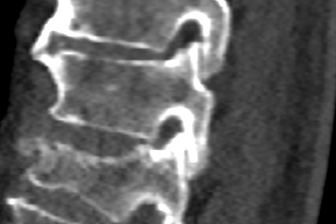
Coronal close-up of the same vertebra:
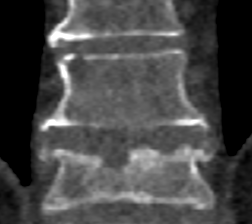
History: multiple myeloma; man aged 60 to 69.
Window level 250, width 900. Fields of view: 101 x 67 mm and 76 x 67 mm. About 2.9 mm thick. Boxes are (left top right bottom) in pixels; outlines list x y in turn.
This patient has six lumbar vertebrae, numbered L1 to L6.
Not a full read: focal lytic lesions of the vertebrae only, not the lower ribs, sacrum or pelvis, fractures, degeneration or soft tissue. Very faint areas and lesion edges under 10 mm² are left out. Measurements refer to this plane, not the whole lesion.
Two enlarged CT reformats of a vertebra, sagittal then coronal, standard (polyenergetic) image; low-dose technique without contrast.
The pictures show the thoracic and lumbar spine.
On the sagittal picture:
Lytic lesion, 9 mm, outline (89 56 101 58 101 70 91 81 81 81 84 61). 12 mm lytic lesion, outline (130 162 136 166 122 183 105 183 98 180 105 167 125 166).
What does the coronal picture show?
Lytic lesion, 7 mm, outline (77 56 85 60 85 76 81 80 75 79 69 69 71 60). Lytic lesion, 7 mm, at (61 180 84 198).
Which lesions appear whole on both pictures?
The lesion at (81 56 101 81) (sagittal) is the one at (69 56 85 80) (coronal): 6 mm front to back, 5 mm side to side, 8 mm tall.
The lesion at (98 162 136 183) (sagittal) is the one at (61 180 84 198) (coronal): 12 mm front to back, 7 mm side to side, 6 mm tall.